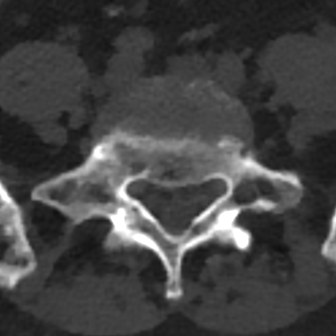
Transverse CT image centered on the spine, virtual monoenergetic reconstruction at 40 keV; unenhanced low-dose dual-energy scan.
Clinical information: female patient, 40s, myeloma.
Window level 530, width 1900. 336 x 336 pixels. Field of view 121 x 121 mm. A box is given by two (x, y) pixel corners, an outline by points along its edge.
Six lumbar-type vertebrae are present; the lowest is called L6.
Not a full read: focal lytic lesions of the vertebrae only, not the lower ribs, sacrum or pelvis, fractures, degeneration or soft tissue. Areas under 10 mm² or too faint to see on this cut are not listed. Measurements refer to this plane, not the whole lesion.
Lumbar spine.
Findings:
Focal lytic lesion, 6 mm, at (50, 189)-(66, 202). 5 mm focal lytic lesion, at (162, 170)-(174, 177).
Total: two focal lytic lesions.